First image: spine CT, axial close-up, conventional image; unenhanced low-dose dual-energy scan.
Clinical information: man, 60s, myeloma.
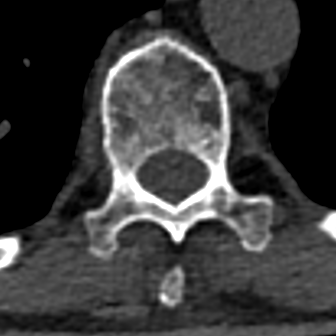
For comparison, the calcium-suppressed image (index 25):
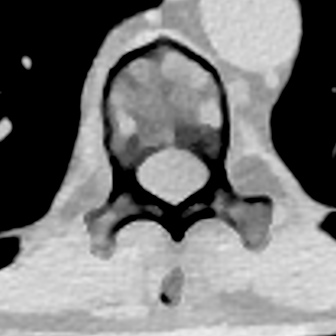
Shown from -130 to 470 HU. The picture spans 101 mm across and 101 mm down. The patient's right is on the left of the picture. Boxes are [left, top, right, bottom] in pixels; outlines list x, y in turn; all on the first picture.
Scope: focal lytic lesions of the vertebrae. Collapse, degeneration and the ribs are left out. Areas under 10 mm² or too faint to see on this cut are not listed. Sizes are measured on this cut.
The slice lies in the thoracic spine.
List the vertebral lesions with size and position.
- Focal osteolytic lesion, 13 by 5 mm, outline [118, 91, 124, 95, 123, 113, 135, 123, 131, 132, 120, 132, 119, 121, 114, 116, 118, 108, 113, 105, 111, 98].
- Focal osteolytic lesion, 15 by 8 mm, outline [167, 52, 175, 52, 188, 61, 195, 62, 208, 75, 206, 83, 195, 89, 191, 82, 191, 73, 184, 69, 176, 71, 172, 77, 162, 73, 162, 63].
- Focal osteolytic lesion, 10 by 7 mm, at [194, 99, 219, 126].